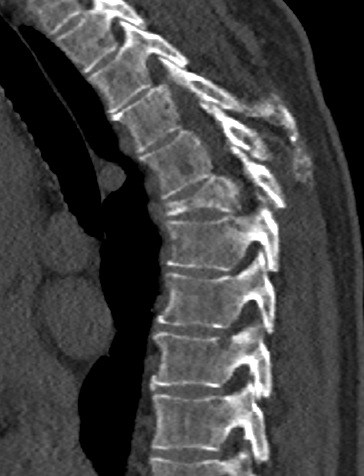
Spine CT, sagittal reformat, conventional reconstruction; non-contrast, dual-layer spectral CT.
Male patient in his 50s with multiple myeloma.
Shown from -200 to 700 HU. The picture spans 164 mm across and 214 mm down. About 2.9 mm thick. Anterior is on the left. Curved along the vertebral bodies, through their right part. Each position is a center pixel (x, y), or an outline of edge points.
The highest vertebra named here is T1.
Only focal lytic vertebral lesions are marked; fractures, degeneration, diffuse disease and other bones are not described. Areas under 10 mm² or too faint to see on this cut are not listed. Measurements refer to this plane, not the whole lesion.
Levels shown: T1 to T11.
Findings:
6 x 4 mm lytic lesion, at center (110, 76).
8 x 5 mm lytic lesion, at center (129, 81).
8 x 6 mm lytic lesion, at center (185, 166).
7 x 3 mm lytic lesion, at center (179, 239).
12 x 9 mm lytic lesion, at center (212, 298).
7 x 6 mm lytic lesion, at center (223, 342).
5 x 2 mm lytic lesion, at center (216, 401).